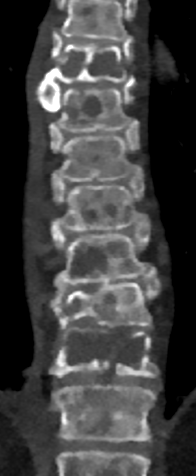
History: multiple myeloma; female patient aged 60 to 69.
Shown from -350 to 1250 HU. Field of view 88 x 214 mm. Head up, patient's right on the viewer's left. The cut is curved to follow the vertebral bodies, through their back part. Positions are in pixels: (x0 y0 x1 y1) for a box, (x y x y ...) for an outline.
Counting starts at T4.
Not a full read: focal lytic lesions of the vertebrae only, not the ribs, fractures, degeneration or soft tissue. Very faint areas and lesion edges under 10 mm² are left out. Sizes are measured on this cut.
Spine CT, coronal reformat, 40 keV virtual monoenergetic image; non-contrast, dual-layer spectral CT.
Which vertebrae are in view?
Vertebrae in view: T4 to L1.
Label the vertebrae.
T4: (62 0 126 40); T5: (51 44 126 81); T6: (60 89 128 130); T7: (62 137 130 179); T8: (62 186 136 229); T9: (60 234 145 283); T10: (55 283 151 326); T11: (51 329 158 376); T12: (53 385 156 441); L1: (57 452 150 475)
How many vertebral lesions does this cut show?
Twelve osteolytic lesions.
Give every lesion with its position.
7 x 4 mm osteolytic lesion, at (79 7 93 15).
4 x 3 mm osteolytic lesion, at (106 11 114 18).
16 x 11 mm osteolytic lesion, in 2 parts (size of the first), (88 52 121 76) and (60 51 85 76).
17 x 10 mm osteolytic lesion, outline (90 96 95 96 99 100 100 112 95 117 91 117 85 113 79 113 74 122 70 121 65 110 66 107 69 106 73 109 80 109 86 97).
8 x 5 mm osteolytic lesion, at (82 210 97 221).
6 x 5 mm osteolytic lesion, in 2 parts (size of the first), (105 204 116 215) and (122 207 130 221).
26 x 13 mm osteolytic lesion, outline (110 242 118 242 120 246 115 251 106 250 102 252 106 256 106 264 103 268 94 267 83 276 72 277 70 270 73 265 75 250 86 251 88 247 104 249).
9 x 6 mm osteolytic lesion, at (64 299 82 314).
6 x 5 mm osteolytic lesion, at (105 293 116 303).
37 x 16 mm osteolytic lesion, outline (74 333 142 337 145 353 139 359 138 368 121 362 112 364 108 359 98 358 69 364 66 361 68 353 64 341).
10 x 5 mm osteolytic lesion, at (83 388 102 399).
Partly shown osteolytic lesion, in 3 parts, (64 459 78 475), (95 468 119 475) and (129 467 139 475).